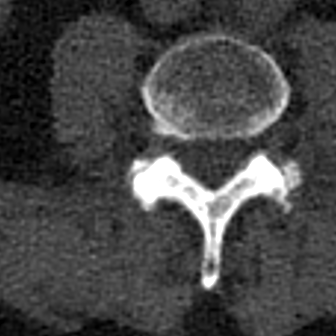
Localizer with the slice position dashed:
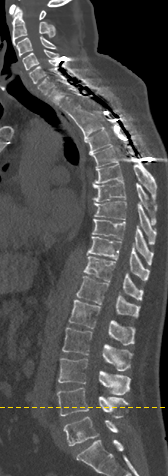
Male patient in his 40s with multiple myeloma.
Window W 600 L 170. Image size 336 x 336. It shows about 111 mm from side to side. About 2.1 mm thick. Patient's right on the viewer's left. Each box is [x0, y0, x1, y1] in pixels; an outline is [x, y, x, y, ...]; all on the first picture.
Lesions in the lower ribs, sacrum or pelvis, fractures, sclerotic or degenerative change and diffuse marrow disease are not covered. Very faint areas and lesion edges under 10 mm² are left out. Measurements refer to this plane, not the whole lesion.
First image: spine CT, axial close-up, monoenergetic 120 keV image; unenhanced low-dose dual-energy scan.
Levels in the slice: L4 and L5.
The vertebra's cross-section is at [134, 34, 289, 288].
Spine lesions on this image:
No focal lytic lesion is marked on this image.